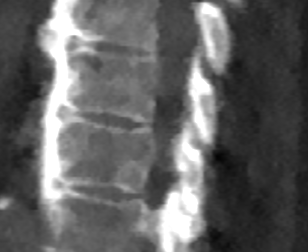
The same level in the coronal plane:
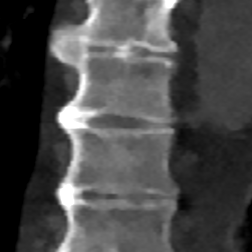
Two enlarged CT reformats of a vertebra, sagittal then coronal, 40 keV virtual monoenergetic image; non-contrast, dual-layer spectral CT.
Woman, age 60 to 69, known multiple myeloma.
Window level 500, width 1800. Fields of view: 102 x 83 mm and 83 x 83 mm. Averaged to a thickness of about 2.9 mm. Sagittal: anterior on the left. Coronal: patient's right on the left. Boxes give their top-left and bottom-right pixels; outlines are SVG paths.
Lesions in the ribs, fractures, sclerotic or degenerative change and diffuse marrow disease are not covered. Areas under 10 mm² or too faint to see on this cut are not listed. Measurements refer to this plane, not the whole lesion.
Region: thoracic spine.
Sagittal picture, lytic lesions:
- 5 mm lytic lesion, at x1=89 y1=57 x2=102 y2=71.
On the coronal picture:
8 mm lytic lesion, at x1=130 y1=63 x2=152 y2=78.
4 mm lytic lesion, at x1=79 y1=207 x2=92 y2=216.
6 mm lytic lesion, at x1=153 y1=220 x2=161 y2=236.
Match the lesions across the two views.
The lesion at x1=89 y1=57 x2=102 y2=71 (sagittal) is the one at x1=130 y1=63 x2=152 y2=78 (coronal): 4 mm front to back, 7 mm side to side, 5 mm tall.